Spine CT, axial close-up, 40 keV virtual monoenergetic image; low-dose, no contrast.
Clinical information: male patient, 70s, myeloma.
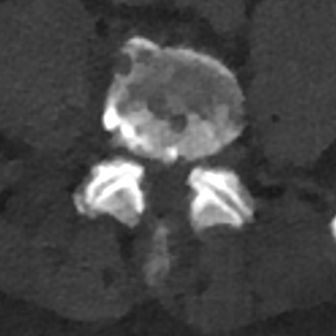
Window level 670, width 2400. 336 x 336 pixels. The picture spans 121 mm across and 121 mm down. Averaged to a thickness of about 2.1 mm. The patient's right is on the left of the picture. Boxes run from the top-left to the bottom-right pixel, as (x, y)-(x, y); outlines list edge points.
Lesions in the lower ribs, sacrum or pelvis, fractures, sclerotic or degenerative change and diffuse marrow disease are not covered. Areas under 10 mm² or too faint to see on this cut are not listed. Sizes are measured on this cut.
Lumbar spine.
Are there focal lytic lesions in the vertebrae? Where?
Focal osteolytic lesion, 7 x 4 mm, at (120, 55)-(130, 73).
Focal osteolytic lesion, 17 x 8 mm, outline (159, 93) (163, 95) (165, 106) (172, 114) (184, 115) (187, 118) (186, 125) (180, 131) (172, 129) (172, 124) (167, 117) (159, 119) (148, 108) (148, 99).